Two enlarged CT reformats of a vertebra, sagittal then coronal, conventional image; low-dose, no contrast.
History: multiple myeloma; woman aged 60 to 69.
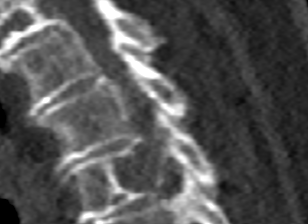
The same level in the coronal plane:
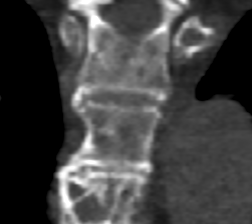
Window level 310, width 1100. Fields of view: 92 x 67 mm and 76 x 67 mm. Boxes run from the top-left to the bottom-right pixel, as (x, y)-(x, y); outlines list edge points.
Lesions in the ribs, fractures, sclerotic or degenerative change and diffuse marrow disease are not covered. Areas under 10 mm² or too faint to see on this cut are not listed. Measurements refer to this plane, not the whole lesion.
The pictures show the thoracic spine.
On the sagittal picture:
- Osteolytic lesion, partly visible, outline (17, 12) (24, 13) (29, 23) (22, 30) (9, 30) (0, 39) (0, 26).
- Osteolytic lesion, 6 x 5 mm, seen as 2 separate areas, of which the first was measured, (44, 67)-(62, 85) and (27, 55)-(42, 72).
- Osteolytic lesion, 16 x 12 mm, outline (106, 97) (113, 99) (117, 110) (109, 109) (89, 116) (98, 125) (95, 137) (91, 137) (64, 118) (64, 108) (71, 107) (79, 101) (97, 103).
- Osteolytic lesion, 14 x 12 mm, seen as 2 separate areas, of which the first was measured, (115, 145)-(156, 190) and (89, 169)-(104, 206).
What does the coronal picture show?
Osteolytic lesion, 10 x 7 mm, seen as 3 separate areas, of which the first was measured, (118, 114)-(148, 138), (95, 134)-(110, 150) and (91, 111)-(106, 126).
Osteolytic lesion, 12 x 7 mm, at (78, 191)-(113, 219).